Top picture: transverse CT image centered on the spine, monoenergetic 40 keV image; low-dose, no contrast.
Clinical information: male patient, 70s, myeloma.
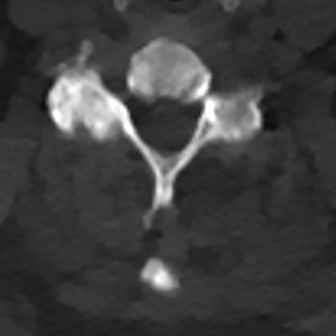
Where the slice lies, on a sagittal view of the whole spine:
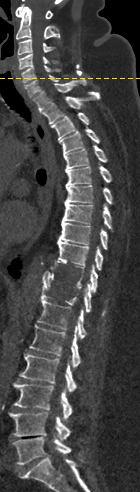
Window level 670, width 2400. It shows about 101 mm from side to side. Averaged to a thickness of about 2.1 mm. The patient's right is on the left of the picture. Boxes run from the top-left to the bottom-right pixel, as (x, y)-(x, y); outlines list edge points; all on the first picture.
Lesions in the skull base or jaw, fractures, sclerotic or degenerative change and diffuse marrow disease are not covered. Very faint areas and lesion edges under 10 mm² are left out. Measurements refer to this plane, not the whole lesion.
Levels in the slice: C5, C6 and C7.
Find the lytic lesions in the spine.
No lytic lesion is recorded on this cut.